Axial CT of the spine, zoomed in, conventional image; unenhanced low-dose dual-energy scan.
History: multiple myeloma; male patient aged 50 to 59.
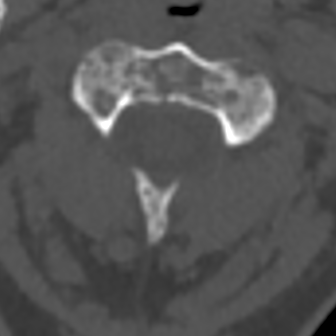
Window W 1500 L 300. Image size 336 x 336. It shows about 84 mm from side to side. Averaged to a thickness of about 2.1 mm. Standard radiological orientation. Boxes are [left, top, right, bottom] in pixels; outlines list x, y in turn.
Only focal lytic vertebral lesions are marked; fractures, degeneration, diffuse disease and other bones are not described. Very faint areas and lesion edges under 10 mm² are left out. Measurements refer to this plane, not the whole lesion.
This is C2.
C2 lies at [74, 40, 276, 241].
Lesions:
- 17 mm lytic lesion, at [144, 54, 208, 100].